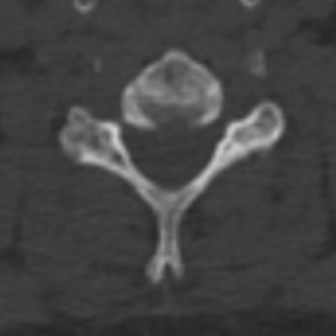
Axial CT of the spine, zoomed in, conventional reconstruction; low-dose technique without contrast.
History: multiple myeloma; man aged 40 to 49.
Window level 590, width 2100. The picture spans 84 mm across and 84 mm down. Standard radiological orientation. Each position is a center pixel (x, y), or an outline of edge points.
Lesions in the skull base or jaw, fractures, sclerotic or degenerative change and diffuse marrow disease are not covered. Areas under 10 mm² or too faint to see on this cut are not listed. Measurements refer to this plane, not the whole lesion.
Cervical spine.
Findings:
No focal lytic lesion is marked on this image.